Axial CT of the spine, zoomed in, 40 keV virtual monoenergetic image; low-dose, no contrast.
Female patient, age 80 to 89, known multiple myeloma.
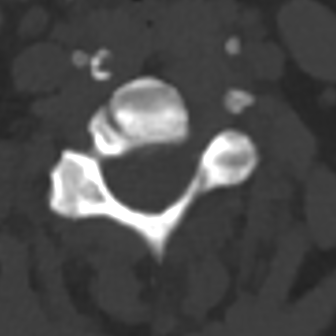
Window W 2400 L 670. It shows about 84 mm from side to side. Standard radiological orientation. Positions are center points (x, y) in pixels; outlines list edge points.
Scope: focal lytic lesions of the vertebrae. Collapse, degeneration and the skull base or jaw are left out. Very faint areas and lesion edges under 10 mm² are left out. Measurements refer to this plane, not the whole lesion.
The slice lies in the cervical spine.
The slice cuts parts of C3 and C4.
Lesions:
No lytic lesion was outlined on this cut.